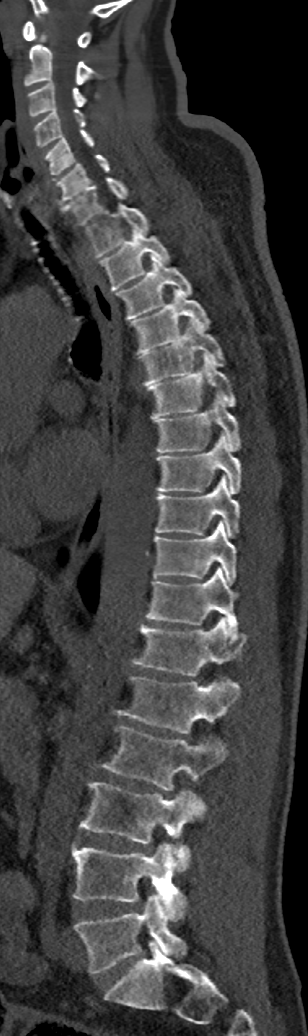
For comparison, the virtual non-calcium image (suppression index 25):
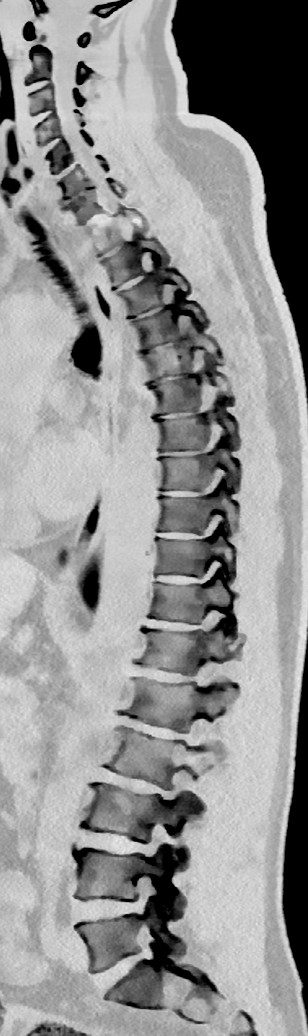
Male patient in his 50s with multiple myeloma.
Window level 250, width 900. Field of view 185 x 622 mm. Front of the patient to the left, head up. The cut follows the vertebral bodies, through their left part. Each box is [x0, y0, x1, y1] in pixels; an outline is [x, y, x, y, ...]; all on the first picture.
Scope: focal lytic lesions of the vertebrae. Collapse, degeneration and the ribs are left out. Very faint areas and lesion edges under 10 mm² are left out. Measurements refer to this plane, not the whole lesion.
Top picture: sagittal CT reformat of the spine, standard (polyenergetic) image; non-contrast, dual-layer spectral CT.
Vertebrae in view: C1 to L5.
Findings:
- 11 x 8 mm focal osteolytic lesion, in 2 parts (size of the first), [98, 214, 113, 226] and [93, 229, 102, 249].
- 8 x 4 mm focal osteolytic lesion, at [171, 355, 178, 366].
- 7 x 5 mm focal osteolytic lesion, at [217, 593, 227, 600].
- 15 x 6 mm focal osteolytic lesion, at [115, 794, 130, 815].